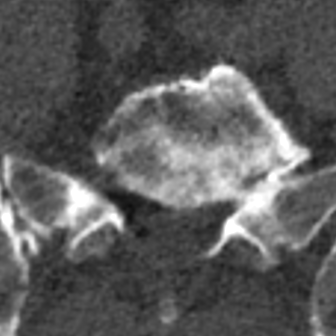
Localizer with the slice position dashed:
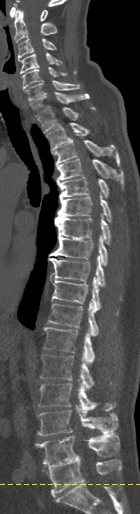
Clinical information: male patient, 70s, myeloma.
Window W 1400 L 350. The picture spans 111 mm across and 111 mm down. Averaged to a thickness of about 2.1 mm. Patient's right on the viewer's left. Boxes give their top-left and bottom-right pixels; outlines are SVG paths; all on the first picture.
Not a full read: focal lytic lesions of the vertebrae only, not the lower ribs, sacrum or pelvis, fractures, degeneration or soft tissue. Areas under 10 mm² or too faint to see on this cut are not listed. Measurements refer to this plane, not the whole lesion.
Top picture: axial CT slice, enlarged on the vertebra, conventional image; low-dose, no contrast.
Level: L5.
The vertebra's cross-section is at x1=92 y1=65 x2=297 y2=251.
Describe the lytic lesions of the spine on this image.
[{"label": "lytic lesion", "size": "0.5 x 0.4 cm", "location": "x1=101 y1=131 x2=116 y2=143"},
{"label": "lytic lesion", "size": "1.1 x 0.7 cm", "location": "outline M169 95L173 96L187 111V120L181 126H177L174 121L168 122L165 99Z"}]